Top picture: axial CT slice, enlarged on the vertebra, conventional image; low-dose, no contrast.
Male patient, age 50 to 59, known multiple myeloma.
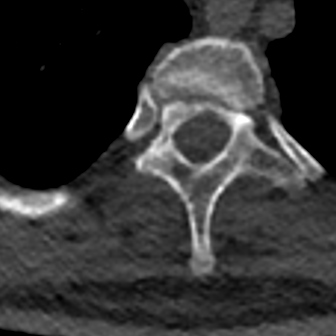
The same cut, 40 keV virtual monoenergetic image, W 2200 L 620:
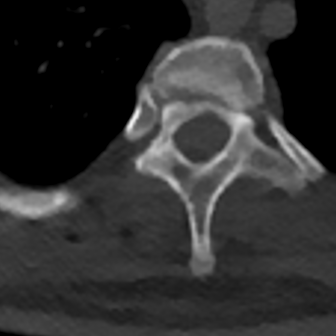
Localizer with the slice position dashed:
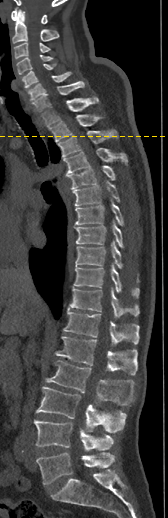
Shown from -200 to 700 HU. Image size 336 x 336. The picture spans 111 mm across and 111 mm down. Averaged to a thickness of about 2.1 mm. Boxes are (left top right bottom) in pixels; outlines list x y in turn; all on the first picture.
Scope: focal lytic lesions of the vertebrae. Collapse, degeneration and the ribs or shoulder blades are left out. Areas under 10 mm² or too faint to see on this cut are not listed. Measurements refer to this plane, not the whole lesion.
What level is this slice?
Levels in the slice: T2 and T3.
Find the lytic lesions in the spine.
11 by 6 mm focal lytic lesion, outline (237 59 243 70 247 64 253 73 253 78 247 82 246 91 243 91 242 82 236 75).